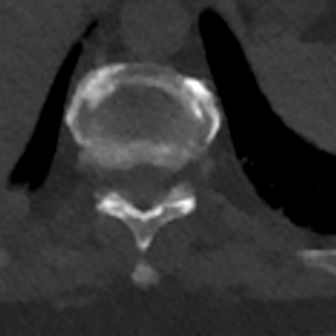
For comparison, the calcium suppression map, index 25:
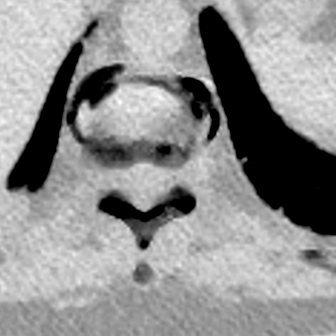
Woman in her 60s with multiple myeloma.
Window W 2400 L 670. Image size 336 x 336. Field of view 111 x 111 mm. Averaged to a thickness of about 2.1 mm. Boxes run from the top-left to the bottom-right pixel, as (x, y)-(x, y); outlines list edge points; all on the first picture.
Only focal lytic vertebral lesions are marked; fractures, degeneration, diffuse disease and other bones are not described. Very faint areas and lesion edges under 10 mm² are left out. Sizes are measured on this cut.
First image: axial CT of the spine, zoomed in, monoenergetic 40 keV image; low-dose technique without contrast.
The slice lies in the thoracic spine.
Levels in the slice: T10 and T11.
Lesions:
No lytic lesion was outlined on this cut.